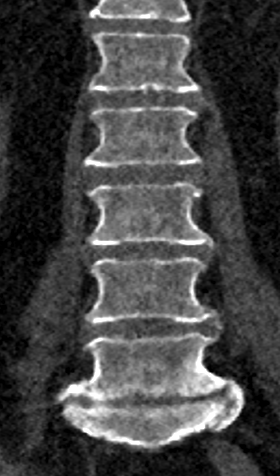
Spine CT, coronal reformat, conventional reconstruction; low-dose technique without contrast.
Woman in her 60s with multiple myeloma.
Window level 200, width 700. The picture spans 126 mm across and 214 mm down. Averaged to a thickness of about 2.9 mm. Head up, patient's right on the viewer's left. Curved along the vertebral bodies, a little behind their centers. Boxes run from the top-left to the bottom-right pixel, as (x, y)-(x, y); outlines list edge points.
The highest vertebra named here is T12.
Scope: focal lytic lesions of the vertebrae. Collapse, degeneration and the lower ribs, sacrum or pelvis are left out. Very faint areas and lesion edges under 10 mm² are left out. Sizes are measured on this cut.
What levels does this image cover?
Levels shown: T12 to L5.
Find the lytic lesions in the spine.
Focal osteolytic lesion, 0.5 x 0.3 cm, at (165, 2)-(175, 9).
Focal osteolytic lesion, 0.8 x 0.5 cm, at (165, 115)-(175, 130).
Focal osteolytic lesion, 0.8 x 0.6 cm, at (165, 354)-(182, 367).